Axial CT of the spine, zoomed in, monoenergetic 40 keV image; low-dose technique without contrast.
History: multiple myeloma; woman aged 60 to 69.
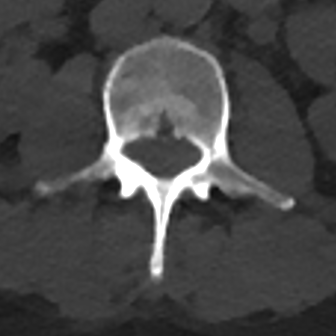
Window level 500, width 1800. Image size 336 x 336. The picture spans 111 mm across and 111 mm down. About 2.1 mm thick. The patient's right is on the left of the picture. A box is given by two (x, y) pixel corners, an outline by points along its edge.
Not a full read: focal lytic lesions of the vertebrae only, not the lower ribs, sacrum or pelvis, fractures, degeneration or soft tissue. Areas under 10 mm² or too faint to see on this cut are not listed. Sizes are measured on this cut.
Lumbar spine.
This is L3.
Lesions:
No lytic lesion was outlined on this cut.